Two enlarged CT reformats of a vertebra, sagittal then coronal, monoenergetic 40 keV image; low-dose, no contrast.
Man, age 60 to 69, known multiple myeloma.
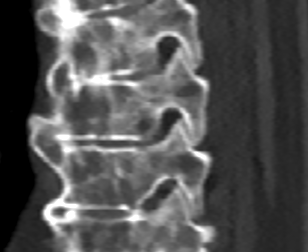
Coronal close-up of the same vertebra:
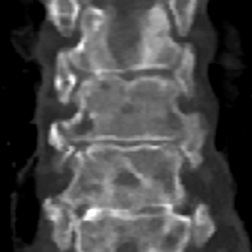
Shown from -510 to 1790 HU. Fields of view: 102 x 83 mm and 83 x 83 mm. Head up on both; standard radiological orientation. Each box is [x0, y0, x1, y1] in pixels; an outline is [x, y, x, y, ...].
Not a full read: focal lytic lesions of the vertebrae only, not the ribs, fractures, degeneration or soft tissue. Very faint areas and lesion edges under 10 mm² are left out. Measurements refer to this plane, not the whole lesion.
The pictures show the thoracic spine.
The pictures are centered on T8. Neighbors in view: T6, T7, T9 and T10.
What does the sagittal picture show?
- Partly shown osteolytic lesion, at [79, 0, 90, 8].
- 0.9 x 0.6 cm osteolytic lesion, at [73, 42, 93, 68].
- 1.7 x 1.5 cm osteolytic lesion, in 2 parts (size of the first), [64, 89, 110, 134] and [117, 89, 131, 98].
- 0.7 x 0.4 cm osteolytic lesion, at [138, 113, 149, 133].
- 1.2 x 0.8 cm osteolytic lesion, outline [90, 152, 96, 153, 101, 172, 98, 174, 89, 172, 83, 179, 74, 182, 67, 171, 70, 162, 85, 166, 87, 164, 85, 154].
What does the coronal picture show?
0.7 x 0.5 cm osteolytic lesion, at [75, 115, 92, 133].
0.6 x 0.4 cm osteolytic lesion, at [167, 112, 180, 128].
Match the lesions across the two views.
Sagittal [138, 113, 149, 133] matches coronal [75, 115, 92, 133]; AP 4 mm, transverse 6 mm, craniocaudal 7 mm.